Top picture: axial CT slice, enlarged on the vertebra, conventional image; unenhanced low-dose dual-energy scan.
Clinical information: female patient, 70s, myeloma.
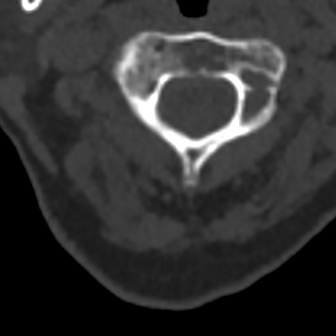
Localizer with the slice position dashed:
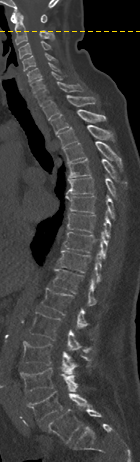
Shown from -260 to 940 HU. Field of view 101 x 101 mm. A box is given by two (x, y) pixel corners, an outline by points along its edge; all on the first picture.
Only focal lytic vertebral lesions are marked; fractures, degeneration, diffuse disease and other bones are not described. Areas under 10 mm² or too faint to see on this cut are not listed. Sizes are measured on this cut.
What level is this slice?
This is C2.
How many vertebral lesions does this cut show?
One focal lytic lesion.
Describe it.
Focal lytic lesion, 21 x 9 mm, at (175, 39)-(245, 70).